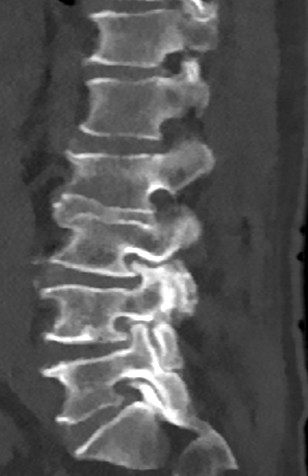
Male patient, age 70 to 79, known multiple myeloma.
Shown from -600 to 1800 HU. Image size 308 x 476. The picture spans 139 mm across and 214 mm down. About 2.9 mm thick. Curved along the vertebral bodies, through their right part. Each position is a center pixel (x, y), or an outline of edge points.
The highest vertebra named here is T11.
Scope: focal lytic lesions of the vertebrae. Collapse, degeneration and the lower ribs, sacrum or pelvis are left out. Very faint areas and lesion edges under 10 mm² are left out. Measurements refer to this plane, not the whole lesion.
Sagittal CT reformat of the spine, virtual monoenergetic reconstruction at 40 keV; low-dose technique without contrast.
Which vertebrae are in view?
Vertebrae in view: T11 to L5.
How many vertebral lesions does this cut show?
Two osteolytic lesions.
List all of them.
12 by 7 mm osteolytic lesion, at center (99, 256).
8 by 5 mm osteolytic lesion, at center (148, 242).